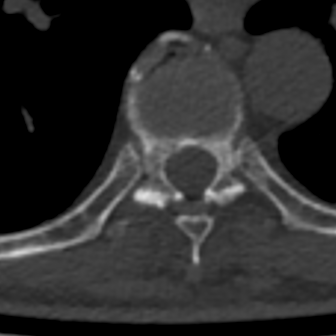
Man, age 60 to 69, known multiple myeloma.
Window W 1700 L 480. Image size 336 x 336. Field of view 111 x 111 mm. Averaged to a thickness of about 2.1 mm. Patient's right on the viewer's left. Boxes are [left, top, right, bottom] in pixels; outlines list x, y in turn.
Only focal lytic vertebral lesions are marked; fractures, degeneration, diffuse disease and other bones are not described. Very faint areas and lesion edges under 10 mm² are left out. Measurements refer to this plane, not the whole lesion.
Transverse CT image centered on the spine, standard (polyenergetic) image; non-contrast, dual-layer spectral CT.
Region: thoracic spine.
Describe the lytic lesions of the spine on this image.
No lytic lesion is recorded on this cut.